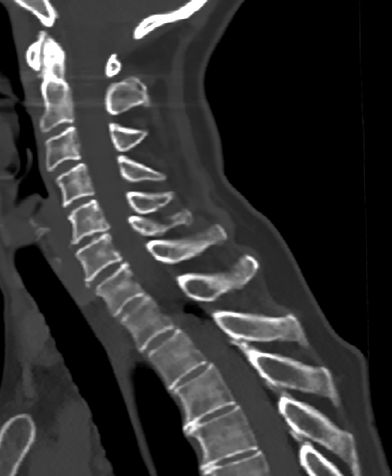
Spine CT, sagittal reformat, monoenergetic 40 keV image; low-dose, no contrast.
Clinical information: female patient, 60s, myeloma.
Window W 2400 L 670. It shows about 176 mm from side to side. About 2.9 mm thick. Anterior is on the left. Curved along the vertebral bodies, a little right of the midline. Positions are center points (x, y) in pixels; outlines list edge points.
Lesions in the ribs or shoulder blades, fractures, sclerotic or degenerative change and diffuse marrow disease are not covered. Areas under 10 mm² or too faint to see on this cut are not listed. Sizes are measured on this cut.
Vertebrae in view: C1 to T5.
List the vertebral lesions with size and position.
- Focal lytic lesion, 1.0 x 0.6 cm, at center (279, 371).
- Focal lytic lesion, 0.5 x 0.3 cm, at center (206, 432).